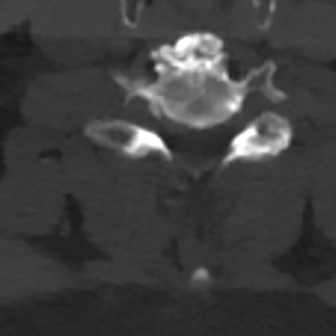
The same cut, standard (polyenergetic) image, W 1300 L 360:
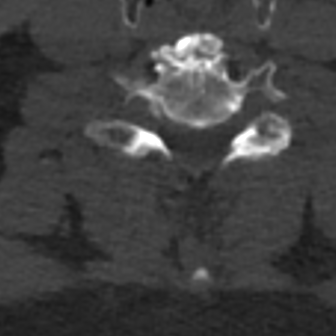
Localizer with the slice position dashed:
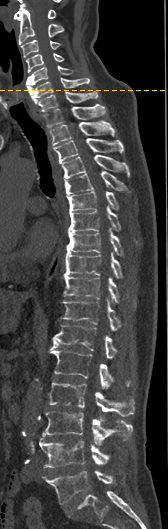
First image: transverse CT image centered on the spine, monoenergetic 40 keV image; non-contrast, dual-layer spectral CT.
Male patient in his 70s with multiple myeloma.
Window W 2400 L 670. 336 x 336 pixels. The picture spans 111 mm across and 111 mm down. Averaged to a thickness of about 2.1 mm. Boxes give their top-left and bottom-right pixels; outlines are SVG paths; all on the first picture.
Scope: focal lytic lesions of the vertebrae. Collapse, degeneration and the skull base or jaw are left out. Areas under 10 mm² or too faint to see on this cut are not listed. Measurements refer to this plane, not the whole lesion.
Levels in the slice: C6 and C7.
C6 lies at x1=116 y1=34 x2=290 y2=163.
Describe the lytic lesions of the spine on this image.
No lytic lesion is recorded on this cut.